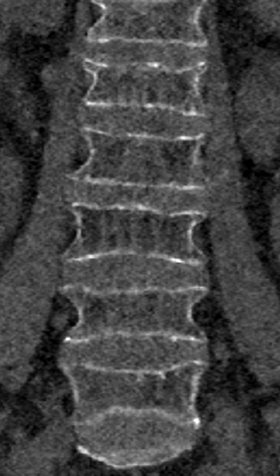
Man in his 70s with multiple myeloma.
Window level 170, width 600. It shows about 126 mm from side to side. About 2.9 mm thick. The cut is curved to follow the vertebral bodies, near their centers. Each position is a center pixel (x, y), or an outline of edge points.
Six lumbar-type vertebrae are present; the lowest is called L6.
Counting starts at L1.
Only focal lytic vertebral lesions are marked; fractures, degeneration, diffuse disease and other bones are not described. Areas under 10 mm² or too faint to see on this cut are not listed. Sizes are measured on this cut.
Coronal reconstruction of a spine CT, conventional image; low-dose technique without contrast.
Levels shown: L1 to L6.
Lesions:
- Focal osteolytic lesion, 11 x 8 mm, at center (138, 26).
- Focal osteolytic lesion, 13 x 10 mm, at center (175, 153).
- Focal osteolytic lesion, 26 x 13 mm, seen as 3 separate areas, of which the first was measured, outline (84, 210) (109, 210) (114, 213) (111, 218) (107, 218) (103, 215) (99, 220) (97, 250) (93, 252) (74, 253) (73, 251) (75, 250) (81, 252) (87, 250) (83, 246) (84, 238) (81, 234), center (169, 236) and center (124, 226).
- Focal osteolytic lesion, 19 x 9 mm, outline (95, 298) (102, 299) (104, 302) (108, 302) (108, 299) (114, 301) (108, 303) (110, 307) (104, 312) (103, 317) (97, 319) (84, 329) (83, 325) (87, 323) (87, 319) (83, 311) (89, 307) (90, 303).